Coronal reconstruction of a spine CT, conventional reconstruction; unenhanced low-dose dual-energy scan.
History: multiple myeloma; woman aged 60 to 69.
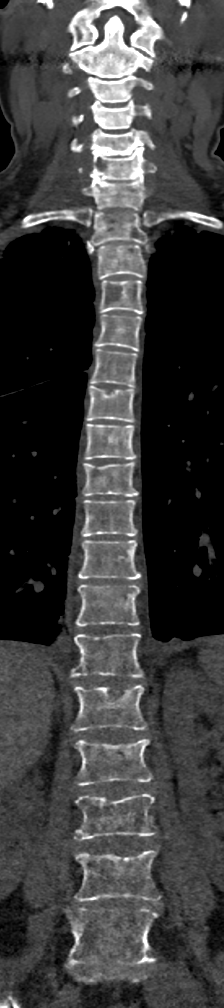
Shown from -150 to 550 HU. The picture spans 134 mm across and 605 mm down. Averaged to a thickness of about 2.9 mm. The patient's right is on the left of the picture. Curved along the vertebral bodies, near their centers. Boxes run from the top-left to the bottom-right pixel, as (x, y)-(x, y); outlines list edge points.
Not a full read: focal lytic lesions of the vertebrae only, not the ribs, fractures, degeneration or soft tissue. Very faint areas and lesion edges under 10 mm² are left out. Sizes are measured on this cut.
Vertebrae in view: C1 to L5.
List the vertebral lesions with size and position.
[{"label": "focal lytic lesion", "size": "0.9 x 0.7 cm", "location": "(95, 157)-(106, 170)"},
{"label": "focal lytic lesion", "size": "0.7 x 0.4 cm", "location": "(105, 216)-(114, 222)"},
{"label": "focal lytic lesion", "size": "0.6 x 0.5 cm", "location": "(131, 229)-(138, 237)"},
{"label": "focal lytic lesion", "size": "1.4 x 0.9 cm", "location": "(105, 285)-(121, 304)"},
{"label": "focal lytic lesion", "size": "1.0 x 0.4 cm", "location": "(131, 285)-(137, 300)"},
{"label": "focal lytic lesion", "size": "0.8 x 0.5 cm", "location": "(90, 469)-(102, 476)"},
{"label": "focal lytic lesion", "size": "0.6 x 0.4 cm", "location": "(121, 665)-(128, 673)"},
{"label": "focal lytic lesion", "size": "1.0 x 0.6 cm", "location": "(86, 692)-(102, 701)"},
{"label": "focal lytic lesion", "size": "2.0 x 1.6 cm", "location": "in 4 parts (size of the first), outline (141, 797) (148, 798) (148, 803) (146, 803) (143, 807) (143, 822) (139, 823) (136, 821) (136, 813) (130, 810) (127, 812) (127, 816) (123, 818) (123, 816) (117, 810) (118, 804) (130, 804) (135, 799) (139, 799), (81, 799)-(101, 818), (89, 822)-(96, 834) and (103, 805)-(114, 814)"},
{"label": "focal lytic lesion", "size": "0.6 x 0.5 cm", "location": "(87, 860)-(97, 868)"},
{"label": "focal lytic lesion", "size": "0.5 x 0.3 cm", "location": "(126, 862)-(132, 868)"}]